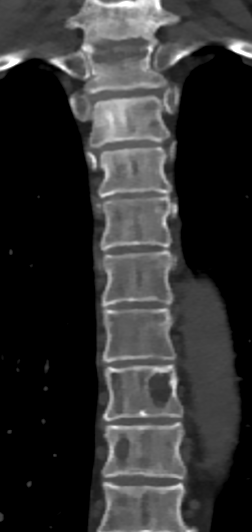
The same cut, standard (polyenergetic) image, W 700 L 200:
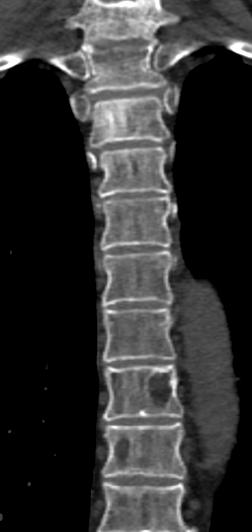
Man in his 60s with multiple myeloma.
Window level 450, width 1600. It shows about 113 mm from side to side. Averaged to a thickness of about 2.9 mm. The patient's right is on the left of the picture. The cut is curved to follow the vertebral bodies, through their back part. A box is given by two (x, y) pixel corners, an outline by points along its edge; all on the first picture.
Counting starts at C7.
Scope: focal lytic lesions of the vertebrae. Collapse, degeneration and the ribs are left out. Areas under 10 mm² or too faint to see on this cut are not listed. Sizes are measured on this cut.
Top picture: spine CT, coronal reformat, 40 keV virtual monoenergetic image; unenhanced low-dose dual-energy scan.
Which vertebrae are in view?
Levels shown: C7 to T9.
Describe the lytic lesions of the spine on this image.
1.5 x 0.7 cm focal lytic lesion, at (92, 48)-(125, 63).
0.6 x 0.4 cm focal lytic lesion, at (144, 101)-(156, 109).
0.7 x 0.4 cm focal lytic lesion, at (116, 164)-(125, 177).
0.7 x 0.3 cm focal lytic lesion, at (131, 160)-(137, 174).
0.4 x 0.3 cm focal lytic lesion, at (116, 283)-(123, 291).
1.1 x 0.3 cm focal lytic lesion, at (112, 373)-(119, 396).
1.6 x 1.0 cm focal lytic lesion, at (149, 373)-(171, 406).
1.3 x 0.7 cm focal lytic lesion, at (114, 434)-(128, 463).
0.5 x 0.4 cm focal lytic lesion, at (107, 515)-(116, 525).